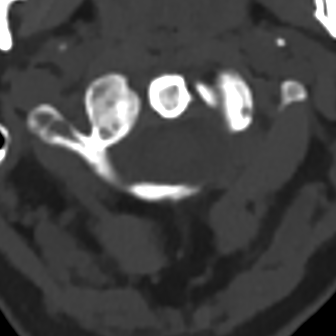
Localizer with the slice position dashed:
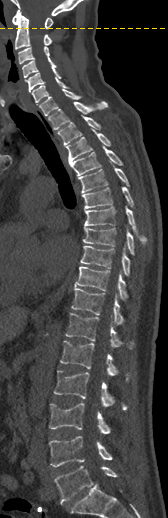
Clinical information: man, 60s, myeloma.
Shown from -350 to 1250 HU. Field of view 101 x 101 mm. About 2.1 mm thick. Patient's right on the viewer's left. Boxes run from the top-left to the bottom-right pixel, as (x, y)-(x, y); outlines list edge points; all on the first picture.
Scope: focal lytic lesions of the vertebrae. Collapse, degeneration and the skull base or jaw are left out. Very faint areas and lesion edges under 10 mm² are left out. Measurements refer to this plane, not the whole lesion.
First image: axial CT of the spine, zoomed in, 40 keV virtual monoenergetic image; non-contrast, dual-layer spectral CT.
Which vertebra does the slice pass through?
Levels in the slice: C1 and C2.
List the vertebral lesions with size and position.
No lytic lesion is recorded on this cut.